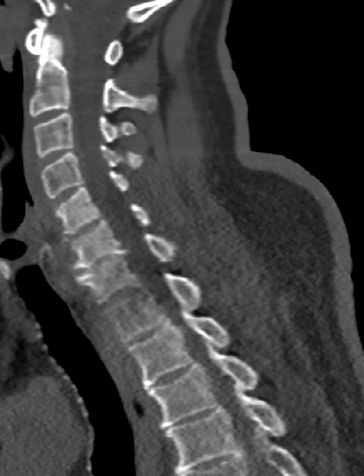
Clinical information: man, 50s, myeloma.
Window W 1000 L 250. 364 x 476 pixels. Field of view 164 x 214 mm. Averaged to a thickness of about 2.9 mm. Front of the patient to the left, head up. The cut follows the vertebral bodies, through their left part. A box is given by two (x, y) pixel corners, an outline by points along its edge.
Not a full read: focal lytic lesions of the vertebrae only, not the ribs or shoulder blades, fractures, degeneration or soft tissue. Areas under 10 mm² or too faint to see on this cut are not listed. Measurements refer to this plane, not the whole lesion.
Sagittal CT reformat of the spine, standard (polyenergetic) image; low-dose, no contrast.
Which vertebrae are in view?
Vertebrae in view: C1 to T5.
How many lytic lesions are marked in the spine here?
Three focal osteolytic lesions.
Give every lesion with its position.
- 5 mm focal osteolytic lesion, at (49, 179)-(57, 188).
- 12 mm focal osteolytic lesion, in 2 parts (size of the first), (127, 287)-(146, 313) and (116, 309)-(135, 330); mean about 50 HU.
- Partly shown focal osteolytic lesion, at (227, 467)-(234, 475).